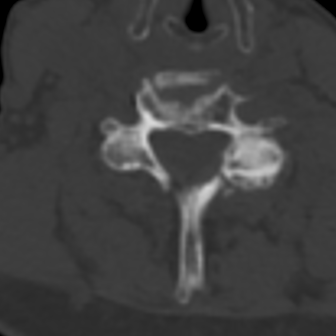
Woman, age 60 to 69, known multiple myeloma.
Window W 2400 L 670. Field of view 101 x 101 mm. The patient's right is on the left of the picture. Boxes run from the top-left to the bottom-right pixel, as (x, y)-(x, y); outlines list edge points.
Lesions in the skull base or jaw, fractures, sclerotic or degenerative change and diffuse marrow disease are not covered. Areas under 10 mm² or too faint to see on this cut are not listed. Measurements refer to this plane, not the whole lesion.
Transverse CT image centered on the spine, conventional image; low-dose, no contrast.
Region: cervical spine.
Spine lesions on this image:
[{"label": "focal osteolytic lesion", "size": "8 x 5 mm", "location": "outline (222, 95) (230, 100) (230, 108) (225, 120) (217, 120) (215, 102)"}]